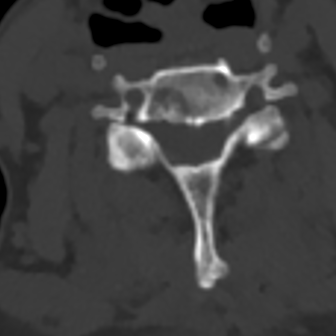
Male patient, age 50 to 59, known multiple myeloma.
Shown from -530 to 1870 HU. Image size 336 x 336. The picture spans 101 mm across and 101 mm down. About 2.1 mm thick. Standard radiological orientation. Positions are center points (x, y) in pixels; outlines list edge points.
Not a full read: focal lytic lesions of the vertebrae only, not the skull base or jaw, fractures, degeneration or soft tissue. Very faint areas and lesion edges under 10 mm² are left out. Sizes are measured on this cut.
Axial CT slice, enlarged on the vertebra, virtual monoenergetic reconstruction at 40 keV; unenhanced low-dose dual-energy scan.
The slice lies in the cervical spine.
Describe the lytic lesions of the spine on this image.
Lytic lesion, 13 mm, outline (165, 87) (179, 91) (190, 105) (191, 111) (183, 112) (177, 101) (170, 101) (166, 109) (160, 101) (155, 101) (154, 91).
Lytic lesion, 5 mm, at center (219, 79).